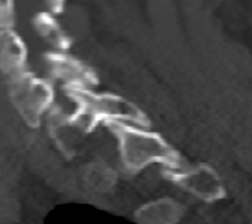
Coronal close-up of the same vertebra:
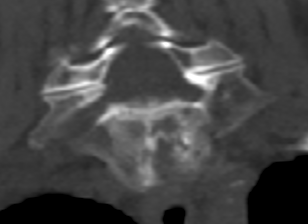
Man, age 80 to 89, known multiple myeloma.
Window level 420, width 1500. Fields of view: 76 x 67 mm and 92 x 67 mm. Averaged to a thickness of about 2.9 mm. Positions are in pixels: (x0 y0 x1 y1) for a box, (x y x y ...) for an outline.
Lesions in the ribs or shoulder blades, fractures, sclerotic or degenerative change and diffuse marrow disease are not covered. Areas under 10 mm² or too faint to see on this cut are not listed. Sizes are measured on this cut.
Spine CT, one level in sagittal and coronal reformats, conventional reconstruction; unenhanced low-dose dual-energy scan.
The pictures show the cervical and thoracic spine.
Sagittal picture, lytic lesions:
Lytic lesion, 7 x 6 mm, at (59 126 81 147).
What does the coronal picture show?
Lytic lesion, 7 x 6 mm, at (93 126 111 147). 5 x 4 mm lytic lesion, seen as 2 separate areas, of which the first was measured, (158 138 170 151) and (157 119 174 129).
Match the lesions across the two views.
The lesion at (59 126 81 147) (sagittal) is the one at (93 126 111 147) (coronal).